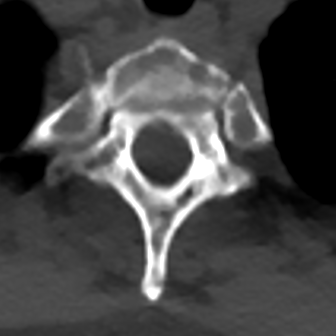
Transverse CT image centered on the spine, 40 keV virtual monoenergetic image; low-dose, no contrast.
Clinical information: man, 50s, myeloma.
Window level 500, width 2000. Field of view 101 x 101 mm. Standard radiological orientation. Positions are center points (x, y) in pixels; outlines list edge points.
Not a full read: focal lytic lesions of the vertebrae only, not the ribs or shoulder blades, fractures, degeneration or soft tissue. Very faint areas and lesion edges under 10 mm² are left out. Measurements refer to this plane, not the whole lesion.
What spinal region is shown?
The slice lies in the thoracic spine.
The slice cuts parts of T1 and T2.
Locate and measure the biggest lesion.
11 by 4 mm focal lytic lesion, in 2 parts (size of the first), outline (160, 49) (169, 50) (172, 53) (172, 60) (159, 61) (149, 67) (140, 67) (137, 64) (138, 60) (153, 55) and outline (191, 65) (203, 65) (209, 77) (219, 78) (220, 81) (204, 83) (190, 76).